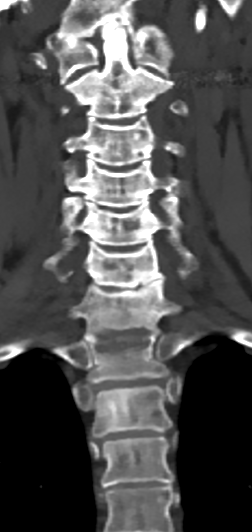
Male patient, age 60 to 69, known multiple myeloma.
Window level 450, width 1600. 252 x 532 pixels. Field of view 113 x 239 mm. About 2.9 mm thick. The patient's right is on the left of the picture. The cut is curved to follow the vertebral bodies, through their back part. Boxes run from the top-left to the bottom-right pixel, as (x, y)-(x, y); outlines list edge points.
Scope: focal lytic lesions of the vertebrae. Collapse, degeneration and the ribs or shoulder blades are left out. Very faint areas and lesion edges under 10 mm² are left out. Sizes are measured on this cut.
Spine CT, coronal reformat, monoenergetic 40 keV image; unenhanced low-dose dual-energy scan.
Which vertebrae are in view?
The image shows C1 to T4.
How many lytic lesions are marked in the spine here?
Seven focal osteolytic lesions.
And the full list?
- 1.2 x 0.5 cm focal osteolytic lesion, at (112, 63)-(122, 88).
- 0.8 x 0.5 cm focal osteolytic lesion, at (119, 97)-(130, 112).
- 0.7 x 0.3 cm focal osteolytic lesion, at (103, 262)-(117, 269).
- 1.5 x 0.6 cm focal osteolytic lesion, at (95, 339)-(128, 352).
- 0.6 x 0.4 cm focal osteolytic lesion, at (147, 390)-(159, 399).
- 0.7 x 0.4 cm focal osteolytic lesion, at (119, 454)-(128, 468).
- 0.7 x 0.3 cm focal osteolytic lesion, at (134, 450)-(140, 464).